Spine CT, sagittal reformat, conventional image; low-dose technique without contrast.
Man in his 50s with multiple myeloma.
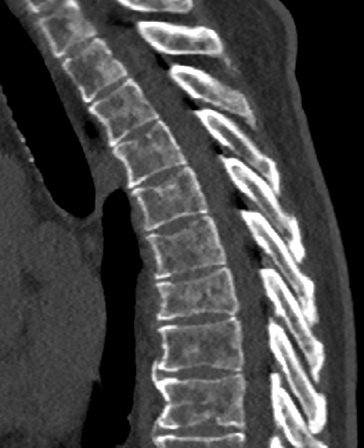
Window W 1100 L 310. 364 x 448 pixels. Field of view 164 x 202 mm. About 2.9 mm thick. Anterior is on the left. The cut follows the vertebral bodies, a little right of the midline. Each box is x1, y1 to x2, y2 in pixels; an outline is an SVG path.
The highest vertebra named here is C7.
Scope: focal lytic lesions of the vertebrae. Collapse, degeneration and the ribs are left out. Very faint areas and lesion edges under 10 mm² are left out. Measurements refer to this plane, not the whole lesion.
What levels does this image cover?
The image shows C7 to T10.
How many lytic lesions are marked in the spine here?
Twelve focal osteolytic lesions.
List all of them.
- Focal osteolytic lesion, 14 x 8 mm, at x1=49 y1=18 x2=67 y2=47.
- Focal osteolytic lesion, 17 x 13 mm, at x1=71 y1=56 x2=100 y2=91.
- Focal osteolytic lesion, 13 x 8 mm, seen as 2 separate areas, of which the first was measured, outline M130 114L134 116L135 121L130 128H123L120 135L115 137L112 132V122L116 121L117 117H122L125 119L123 124L126 125Z and x1=110 y1=98 x2=125 y2=106.
- Focal osteolytic lesion, 13 x 8 mm, outline M127 150L134 152L136 157L147 163L149 169L145 173L136 176L131 161L127 156L129 154Z.
- Focal osteolytic lesion, 6 x 5 mm, seen as 3 separate areas, of which the first was measured, x1=173 y1=201 x2=183 y2=212, x1=179 y1=177 x2=187 y2=192 and x1=190 y1=202 x2=198 y2=210.
- Focal osteolytic lesion, 6 x 3 mm, at x1=165 y1=257 x2=172 y2=270.
- Focal osteolytic lesion, 13 x 10 mm, at x1=178 y1=238 x2=199 y2=264.
- Focal osteolytic lesion, 5 x 4 mm, at x1=167 y1=297 x2=176 y2=306.
- Focal osteolytic lesion, 6 x 2 mm, at x1=197 y1=294 x2=206 y2=304.
- Focal osteolytic lesion, 17 x 12 mm, seen as 2 separate areas, of which the first was measured, outline M213 332L227 338L232 354H228L223 347H220L215 352L214 359L210 361L197 360L203 355L200 345L201 342L207 339L210 333Z and outline M168 333H184L194 337L193 342L187 343L181 347L182 364L179 360L172 359L171 349L173 345L167 342Z.
- Focal osteolytic lesion, 19 x 9 mm, seen as 2 separate areas, of which the first was measured, outline M198 393H201L204 396L202 402L204 405H211V402L223 393H231V402L224 407L214 406L206 408L201 412H195L193 405Z and x1=176 y1=405 x2=187 y2=424.
- Focal osteolytic lesion, partly visible, at x1=167 y1=442 x2=204 y2=447.